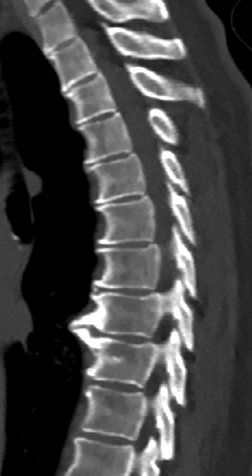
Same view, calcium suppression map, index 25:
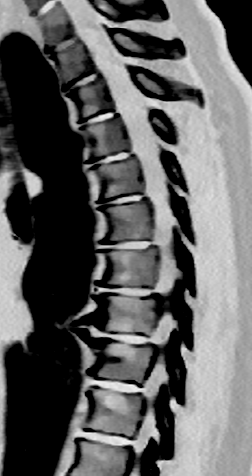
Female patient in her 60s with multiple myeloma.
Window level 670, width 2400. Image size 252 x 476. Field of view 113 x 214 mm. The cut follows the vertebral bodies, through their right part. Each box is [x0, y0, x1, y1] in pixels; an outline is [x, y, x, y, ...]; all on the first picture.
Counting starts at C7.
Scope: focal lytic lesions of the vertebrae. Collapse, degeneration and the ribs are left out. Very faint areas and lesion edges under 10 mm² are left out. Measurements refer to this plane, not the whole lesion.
First image: spine CT, sagittal reformat, monoenergetic 40 keV image; low-dose technique without contrast.
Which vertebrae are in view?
Vertebrae in view: C7 to T11.
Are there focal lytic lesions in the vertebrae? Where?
No focal lytic lesion is marked on this image.